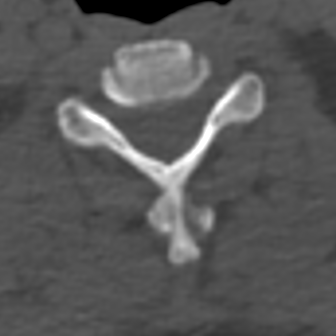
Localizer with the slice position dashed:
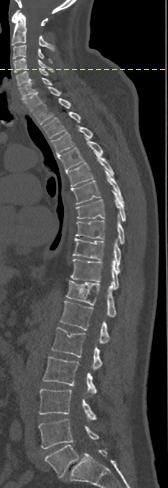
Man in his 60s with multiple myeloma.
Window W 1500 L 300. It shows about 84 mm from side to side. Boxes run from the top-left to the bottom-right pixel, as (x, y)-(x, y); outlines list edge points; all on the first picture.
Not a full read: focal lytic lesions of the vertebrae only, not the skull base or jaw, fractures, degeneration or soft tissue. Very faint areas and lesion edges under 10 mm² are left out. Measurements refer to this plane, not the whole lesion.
Top picture: transverse CT image centered on the spine, conventional image; unenhanced low-dose dual-energy scan.
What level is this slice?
Levels in the slice: C4 and C5.
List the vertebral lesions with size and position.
No lytic lesion was outlined on this cut.